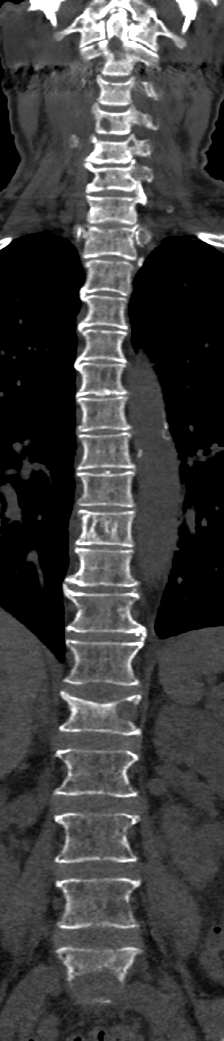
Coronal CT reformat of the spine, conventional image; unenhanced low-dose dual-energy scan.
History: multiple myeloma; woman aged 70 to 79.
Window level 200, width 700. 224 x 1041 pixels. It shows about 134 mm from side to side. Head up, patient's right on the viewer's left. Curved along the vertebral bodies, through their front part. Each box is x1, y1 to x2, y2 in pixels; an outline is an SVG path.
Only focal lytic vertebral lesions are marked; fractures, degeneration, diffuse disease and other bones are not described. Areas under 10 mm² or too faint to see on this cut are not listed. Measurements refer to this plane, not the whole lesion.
The image shows C1 to L5.
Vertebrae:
C1: x1=56 y1=12 x2=184 y2=49
C2: x1=81 y1=9 x2=158 y2=75
C3: x1=84 y1=77 x2=158 y2=105
C4: x1=92 y1=105 x2=156 y2=134
C5: x1=71 y1=135 x2=150 y2=163
C6: x1=85 y1=161 x2=153 y2=196
C7: x1=87 y1=196 x2=146 y2=224
T1: x1=82 y1=227 x2=137 y2=259
T2: x1=81 y1=260 x2=132 y2=294
T3: x1=79 y1=296 x2=127 y2=328
T4: x1=78 y1=329 x2=125 y2=361
T5: x1=75 y1=363 x2=125 y2=395
T6: x1=78 y1=397 x2=130 y2=430
T7: x1=78 y1=434 x2=132 y2=468
T8: x1=78 y1=472 x2=134 y2=505
T9: x1=74 y1=510 x2=134 y2=546
T10: x1=66 y1=549 x2=137 y2=586
T11: x1=64 y1=588 x2=145 y2=635
T12: x1=65 y1=637 x2=143 y2=685
L1: x1=60 y1=692 x2=140 y2=735
L2: x1=55 y1=749 x2=137 y2=796
L3: x1=55 y1=813 x2=138 y2=862
L4: x1=56 y1=879 x2=140 y2=928
L5: x1=57 y1=947 x2=140 y2=993
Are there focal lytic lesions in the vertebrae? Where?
14 mm focal osteolytic lesion, at x1=108 y1=37 x2=123 y2=59. Focal osteolytic lesion, 8 mm, at x1=100 y1=118 x2=111 y2=130. 5 mm focal osteolytic lesion, at x1=99 y1=173 x2=106 y2=178. 8 mm focal osteolytic lesion, at x1=91 y1=275 x2=99 y2=286. 6 mm focal osteolytic lesion, at x1=112 y1=278 x2=119 y2=286. Focal osteolytic lesion, 5 mm, at x1=114 y1=312 x2=119 y2=320. Focal osteolytic lesion, 9 mm, at x1=104 y1=347 x2=117 y2=355. Focal osteolytic lesion, 7 mm, seen as 2 separate areas, of which the first was measured, x1=100 y1=370 x2=106 y2=380 and x1=110 y1=369 x2=116 y2=379. Focal osteolytic lesion, 6 mm, at x1=89 y1=411 x2=96 y2=418. Focal osteolytic lesion, 7 mm, at x1=89 y1=478 x2=99 y2=489. 6 mm focal osteolytic lesion, at x1=109 y1=490 x2=115 y2=497. Focal osteolytic lesion, 7 mm, at x1=95 y1=524 x2=103 y2=534. Focal osteolytic lesion, 6 mm, at x1=112 y1=575 x2=120 y2=583. 12 mm focal osteolytic lesion, at x1=81 y1=599 x2=96 y2=616. Focal osteolytic lesion, 16 mm, at x1=109 y1=603 x2=118 y2=628. Focal osteolytic lesion, 6 mm, seen as 3 separate areas, of which the first was measured, x1=88 y1=667 x2=94 y2=675, x1=105 y1=662 x2=110 y2=670 and x1=78 y1=666 x2=84 y2=671. 13 mm focal osteolytic lesion, at x1=115 y1=701 x2=132 y2=720. 10 mm focal osteolytic lesion, at x1=80 y1=833 x2=94 y2=846. Focal osteolytic lesion, 6 mm, at x1=76 y1=882 x2=83 y2=890. Focal osteolytic lesion, 10 mm, at x1=105 y1=902 x2=118 y2=916. 27 mm focal osteolytic lesion, at x1=72 y1=969 x2=117 y2=988.
Total: 21 focal osteolytic lesions. The largest measures 27 mm.